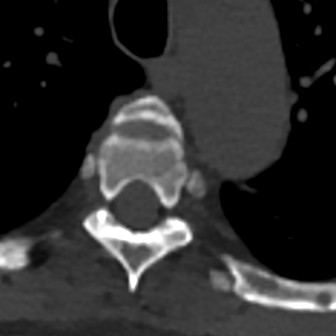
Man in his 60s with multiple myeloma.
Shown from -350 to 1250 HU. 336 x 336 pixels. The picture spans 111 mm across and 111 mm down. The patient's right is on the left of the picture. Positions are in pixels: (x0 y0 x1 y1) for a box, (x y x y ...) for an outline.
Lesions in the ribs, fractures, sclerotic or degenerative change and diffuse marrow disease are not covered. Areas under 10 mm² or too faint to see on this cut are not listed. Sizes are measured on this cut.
Axial CT of the spine, zoomed in, monoenergetic 40 keV image; non-contrast, dual-layer spectral CT.
The slice lies in the thoracic spine.
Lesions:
No lytic lesion is recorded on this cut.